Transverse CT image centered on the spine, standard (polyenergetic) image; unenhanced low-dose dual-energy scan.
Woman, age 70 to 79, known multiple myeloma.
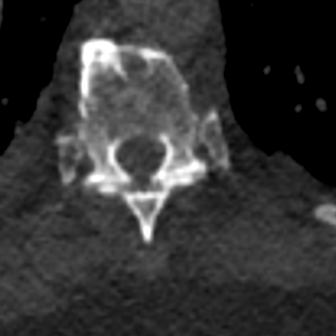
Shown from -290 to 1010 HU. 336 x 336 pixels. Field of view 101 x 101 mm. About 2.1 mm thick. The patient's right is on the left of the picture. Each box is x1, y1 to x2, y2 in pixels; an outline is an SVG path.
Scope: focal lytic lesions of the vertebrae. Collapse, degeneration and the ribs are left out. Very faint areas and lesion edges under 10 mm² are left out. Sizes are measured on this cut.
The slice lies in the thoracic spine.
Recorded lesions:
- Lytic lesion, 12 mm, seen as 2 separate areas, of which the first was measured, outline M151 75L158 80L164 78L170 84L169 92L175 96L174 106L167 108L164 103L154 102L150 88Z and x1=176 y1=117 x2=188 y2=132.